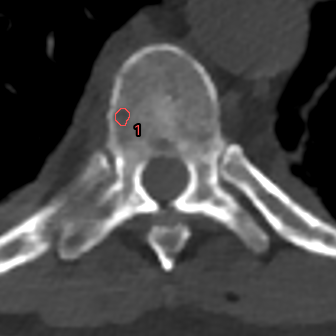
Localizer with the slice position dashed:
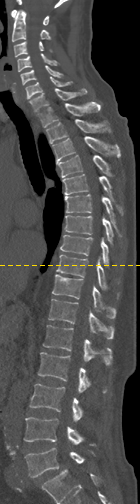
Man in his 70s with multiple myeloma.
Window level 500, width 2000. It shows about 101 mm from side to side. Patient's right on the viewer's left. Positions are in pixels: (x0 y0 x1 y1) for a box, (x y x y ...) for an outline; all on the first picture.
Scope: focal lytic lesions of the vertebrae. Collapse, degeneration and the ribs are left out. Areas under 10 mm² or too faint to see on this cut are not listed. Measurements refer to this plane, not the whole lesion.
Top picture: axial CT slice, enlarged on the vertebra, virtual monoenergetic reconstruction at 40 keV; low-dose technique without contrast.
Levels in the slice: T8 and T9.
The vertebra's cross-section is at (58 44 268 258).
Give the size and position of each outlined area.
1. Osteolytic lesion, 5 mm, at (116 109 128 124).